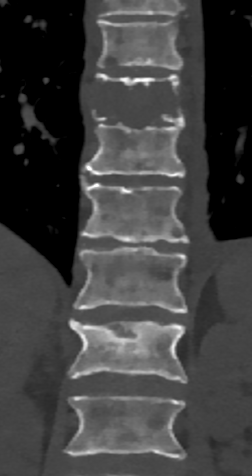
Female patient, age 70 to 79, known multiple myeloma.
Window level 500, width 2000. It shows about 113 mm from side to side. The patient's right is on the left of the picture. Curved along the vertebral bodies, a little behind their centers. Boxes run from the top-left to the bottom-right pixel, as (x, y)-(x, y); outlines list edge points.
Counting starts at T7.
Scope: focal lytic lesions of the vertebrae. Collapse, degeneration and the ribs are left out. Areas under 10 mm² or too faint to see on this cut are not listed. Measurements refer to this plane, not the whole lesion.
Spine CT, coronal reformat, 40 keV virtual monoenergetic image; unenhanced low-dose dual-energy scan.
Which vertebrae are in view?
The image shows T7 to L2.
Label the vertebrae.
T7: (101, 0)-(182, 15); T8: (97, 21)-(182, 68); T9: (91, 74)-(184, 124); T10: (86, 125)-(184, 176); T11: (81, 184)-(188, 241); T12: (75, 248)-(186, 312); L1: (68, 320)-(186, 382); L2: (65, 397)-(184, 458)
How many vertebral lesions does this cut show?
Eight lytic lesions.
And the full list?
Lytic lesion, 6 x 5 mm, at (105, 56)-(117, 66).
Lytic lesion, 5 x 3 mm, at (115, 37)-(122, 46).
Lytic lesion, 36 x 17 mm, outline (161, 81) (168, 81) (173, 90) (175, 117) (162, 113) (157, 118) (137, 112) (126, 112) (114, 117) (97, 116) (96, 111) (103, 103) (103, 82) (122, 82) (130, 89) (138, 83) (149, 85) (151, 82).
Lytic lesion, 9 x 5 mm, at (114, 130)-(127, 148).
Lytic lesion, 7 x 4 mm, at (155, 207)-(169, 215).
Lytic lesion, 6 x 4 mm, at (171, 227)-(183, 237).
Lytic lesion, 11 x 6 mm, at (148, 266)-(172, 280).
Lytic lesion, 7 x 4 mm, at (157, 342)-(166, 356).